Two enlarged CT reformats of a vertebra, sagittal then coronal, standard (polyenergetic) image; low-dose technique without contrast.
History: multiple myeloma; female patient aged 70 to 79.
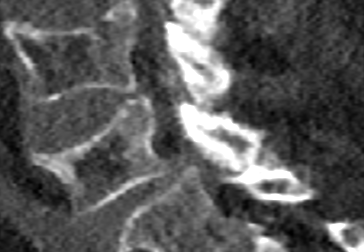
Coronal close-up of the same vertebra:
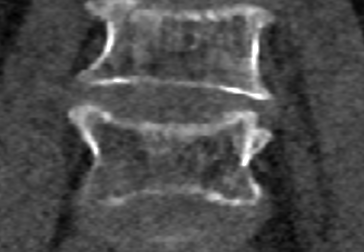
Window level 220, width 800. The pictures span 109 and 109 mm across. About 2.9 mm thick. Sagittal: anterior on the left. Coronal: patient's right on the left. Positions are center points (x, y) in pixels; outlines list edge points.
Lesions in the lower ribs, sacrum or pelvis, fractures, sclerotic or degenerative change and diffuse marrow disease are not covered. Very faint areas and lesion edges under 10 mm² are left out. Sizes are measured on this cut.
Lumbar spine.
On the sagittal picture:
Focal lytic lesion, 11 x 7 mm, at center (77, 52). 17 x 11 mm focal lytic lesion, at center (100, 157).
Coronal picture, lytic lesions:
Focal lytic lesion, 12 x 8 mm, at center (117, 138). Focal lytic lesion, 16 x 11 mm, at center (219, 158).
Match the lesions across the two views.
Sagittal center (100, 157) matches coronal center (219, 158); AP 13 mm, transverse 11 mm, craniocaudal 14 mm.